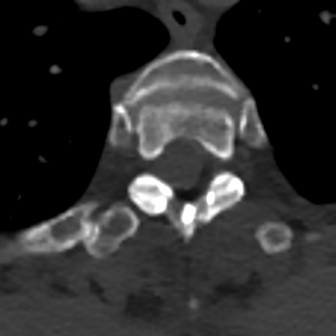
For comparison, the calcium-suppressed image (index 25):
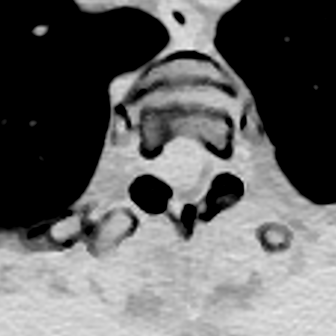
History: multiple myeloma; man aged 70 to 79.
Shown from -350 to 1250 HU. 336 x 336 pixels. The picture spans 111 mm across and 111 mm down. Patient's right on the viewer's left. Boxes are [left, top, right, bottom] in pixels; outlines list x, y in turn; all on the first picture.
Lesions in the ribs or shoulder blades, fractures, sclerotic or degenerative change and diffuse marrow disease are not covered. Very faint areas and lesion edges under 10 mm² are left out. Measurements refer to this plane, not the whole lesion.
Top picture: spine CT, axial close-up, virtual monoenergetic reconstruction at 40 keV; low-dose technique without contrast.
The slice lies in the thoracic spine.
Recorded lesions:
No lytic lesion was outlined on this cut.